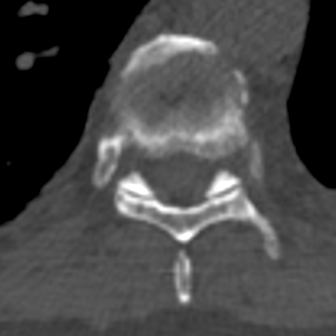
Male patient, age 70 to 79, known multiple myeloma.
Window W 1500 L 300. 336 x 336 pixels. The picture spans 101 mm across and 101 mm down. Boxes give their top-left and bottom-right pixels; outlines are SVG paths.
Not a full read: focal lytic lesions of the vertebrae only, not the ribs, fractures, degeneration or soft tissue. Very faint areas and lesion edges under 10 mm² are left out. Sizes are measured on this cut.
Axial CT slice, enlarged on the vertebra, conventional image; low-dose, no contrast.
Region: thoracic spine.
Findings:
No focal lytic lesion is marked on this image.